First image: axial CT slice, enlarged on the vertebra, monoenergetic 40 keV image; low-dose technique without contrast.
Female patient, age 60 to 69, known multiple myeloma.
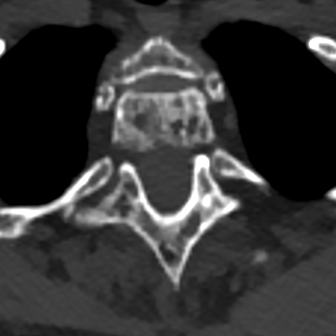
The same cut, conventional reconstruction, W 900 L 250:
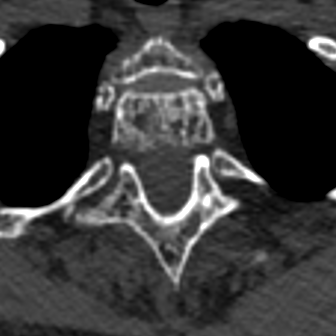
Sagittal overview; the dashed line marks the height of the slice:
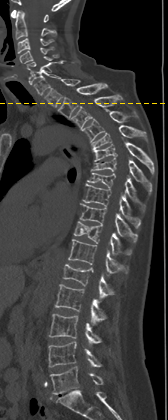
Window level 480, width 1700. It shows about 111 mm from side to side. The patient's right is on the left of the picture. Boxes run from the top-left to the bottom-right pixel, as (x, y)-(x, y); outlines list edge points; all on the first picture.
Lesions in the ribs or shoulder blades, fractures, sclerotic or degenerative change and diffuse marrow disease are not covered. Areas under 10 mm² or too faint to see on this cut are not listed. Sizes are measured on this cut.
Levels in the slice: T1, T2 and T3.
Lesions:
[{"label": "lytic lesion", "size": "6 mm", "location": "(132, 113)-(148, 129)"},
{"label": "lytic lesion", "size": "5 mm", "location": "(171, 120)-(181, 133)"},
{"label": "lytic lesion", "size": "6 mm", "location": "(187, 117)-(196, 133)"}]